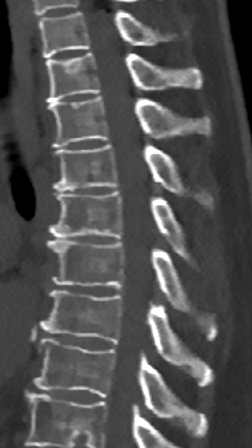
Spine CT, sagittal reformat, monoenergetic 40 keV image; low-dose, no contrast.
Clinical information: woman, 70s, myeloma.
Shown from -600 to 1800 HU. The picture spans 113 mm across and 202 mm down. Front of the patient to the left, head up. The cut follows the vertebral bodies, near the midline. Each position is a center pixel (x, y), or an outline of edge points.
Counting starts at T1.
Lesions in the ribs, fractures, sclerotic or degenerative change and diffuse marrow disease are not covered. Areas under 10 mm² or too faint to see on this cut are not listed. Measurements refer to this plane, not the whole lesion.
The image shows T1 to T10.
Lesions:
Focal lytic lesion, 1.5 x 0.9 cm, at center (75, 214).
Focal lytic lesion, 1.4 x 0.5 cm, at center (71, 263).
Focal lytic lesion, 0.8 x 0.5 cm, at center (53, 377).
Focal lytic lesion, 0.6 x 0.5 cm, at center (56, 352).
Focal lytic lesion, 1.3 x 0.7 cm, at center (43, 415).
Focal lytic lesion, partly visible, seen as 2 separate areas, center (98, 435) and center (98, 413).